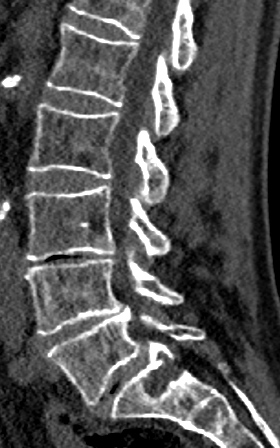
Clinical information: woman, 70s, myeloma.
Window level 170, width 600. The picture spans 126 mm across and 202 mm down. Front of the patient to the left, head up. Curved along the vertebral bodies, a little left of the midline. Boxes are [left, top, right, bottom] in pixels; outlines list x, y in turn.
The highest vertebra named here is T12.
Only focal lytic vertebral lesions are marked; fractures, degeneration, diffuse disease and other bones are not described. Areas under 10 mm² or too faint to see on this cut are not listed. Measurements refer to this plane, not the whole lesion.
Sagittal CT reformat of the spine, conventional image; low-dose technique without contrast.
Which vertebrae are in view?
The image shows T12 to L5.
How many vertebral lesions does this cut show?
Five osteolytic lesions.
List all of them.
- Osteolytic lesion, partly visible, at [90, 0, 100, 6].
- Osteolytic lesion, 6 x 3 mm, at [61, 134, 67, 144].
- Osteolytic lesion, 7 x 6 mm, at [77, 152, 90, 166].
- Osteolytic lesion, 6 x 4 mm, at [35, 203, 43, 214].
- Osteolytic lesion, 17 x 8 mm, outline [98, 196, 102, 197, 96, 203, 98, 211, 103, 215, 102, 219, 104, 221, 102, 226, 104, 229, 102, 232, 95, 232, 92, 230, 87, 221, 88, 213, 92, 209].